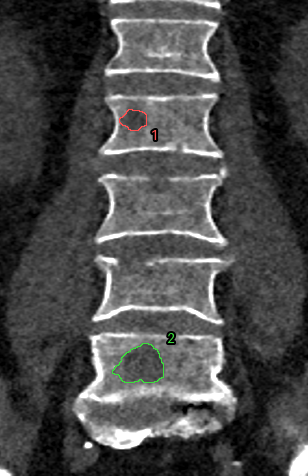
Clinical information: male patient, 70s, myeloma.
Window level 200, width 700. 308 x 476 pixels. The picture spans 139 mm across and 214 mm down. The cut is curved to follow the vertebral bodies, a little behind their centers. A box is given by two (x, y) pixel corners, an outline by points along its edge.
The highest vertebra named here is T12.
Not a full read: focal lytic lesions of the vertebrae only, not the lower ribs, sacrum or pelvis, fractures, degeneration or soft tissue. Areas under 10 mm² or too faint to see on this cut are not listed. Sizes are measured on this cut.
Coronal CT reformat of the spine, standard (polyenergetic) image; non-contrast, dual-layer spectral CT.
Vertebrae in view: T12 to L5.
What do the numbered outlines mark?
1. Lytic lesion, 12 x 9 mm, at (120, 110)-(145, 129).
2. Lytic lesion, 23 x 17 mm, outline (143, 344) (150, 345) (156, 350) (162, 364) (162, 376) (153, 381) (144, 381) (141, 378) (133, 381) (123, 380) (118, 373) (113, 371) (127, 353).